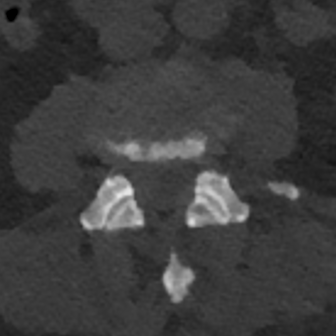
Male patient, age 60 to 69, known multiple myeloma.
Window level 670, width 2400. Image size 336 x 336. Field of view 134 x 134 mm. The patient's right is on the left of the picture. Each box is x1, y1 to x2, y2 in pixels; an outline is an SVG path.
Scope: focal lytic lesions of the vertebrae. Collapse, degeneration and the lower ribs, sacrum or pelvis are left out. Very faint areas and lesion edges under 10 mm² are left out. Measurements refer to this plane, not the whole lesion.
Spine CT, axial close-up, monoenergetic 40 keV image; non-contrast, dual-layer spectral CT.
Region: lumbar spine.
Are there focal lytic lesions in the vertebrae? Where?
No focal lytic lesion is marked on this image.